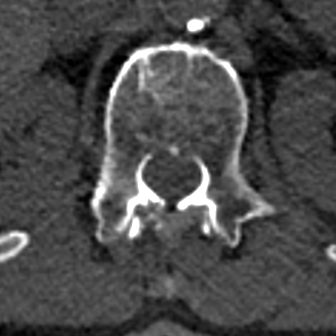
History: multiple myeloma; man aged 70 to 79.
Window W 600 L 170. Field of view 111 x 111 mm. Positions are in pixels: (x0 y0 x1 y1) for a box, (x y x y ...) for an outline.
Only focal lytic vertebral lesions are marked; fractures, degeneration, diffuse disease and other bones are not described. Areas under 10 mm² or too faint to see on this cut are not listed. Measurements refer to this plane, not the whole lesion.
Spine CT, axial close-up, conventional reconstruction; unenhanced low-dose dual-energy scan.
Lumbar spine.
This is L1.
Vertebra: (91 42 269 244).
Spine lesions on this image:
Focal lytic lesion, 9 by 6 mm, at (205 148 223 175).
Total: one focal lytic lesion.